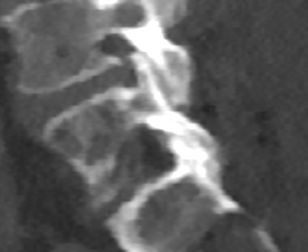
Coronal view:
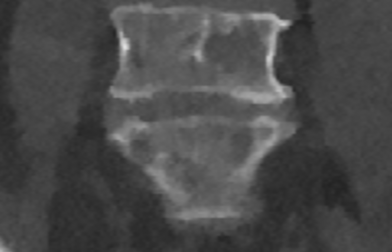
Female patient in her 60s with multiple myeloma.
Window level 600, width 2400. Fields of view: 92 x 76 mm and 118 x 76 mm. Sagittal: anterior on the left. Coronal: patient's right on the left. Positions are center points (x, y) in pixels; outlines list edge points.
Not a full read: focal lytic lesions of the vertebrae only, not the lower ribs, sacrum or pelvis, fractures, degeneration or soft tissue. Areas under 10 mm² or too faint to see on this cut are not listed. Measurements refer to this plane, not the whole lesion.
Two enlarged CT reformats of a vertebra, sagittal then coronal, virtual monoenergetic reconstruction at 40 keV; unenhanced low-dose dual-energy scan.
The pictures show the lumbar spine.
The pictures are centered on L5. Also in view: L4.
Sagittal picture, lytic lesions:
| Finding | Size | Location |
|---|---|---|
| focal lytic lesion | 0.4 x 0.4 cm | center (61, 52) |
| focal lytic lesion | 0.8 x 0.5 cm | center (65, 137) |
| focal lytic lesion | 1.1 x 0.6 cm | in 2 parts (size of the first), center (98, 149) and center (107, 117) |
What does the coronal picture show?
| Label | Size on this cut | Position |
|---|---|---|
| focal lytic lesion | 0.8 x 0.4 cm | center (138, 55) |
| focal lytic lesion | 2.0 x 1.7 cm | center (234, 51) |
| focal lytic lesion | 0.6 x 0.5 cm | center (142, 146) |
| focal lytic lesion | 0.9 x 0.6 cm | center (241, 142) |
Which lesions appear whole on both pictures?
Sagittal center (61, 52) matches coronal center (138, 55); AP 4 mm, transverse 4 mm, craniocaudal 7 mm.
Sagittal center (65, 137) matches coronal center (142, 146); AP 7 mm, transverse 6 mm, craniocaudal 6 mm.